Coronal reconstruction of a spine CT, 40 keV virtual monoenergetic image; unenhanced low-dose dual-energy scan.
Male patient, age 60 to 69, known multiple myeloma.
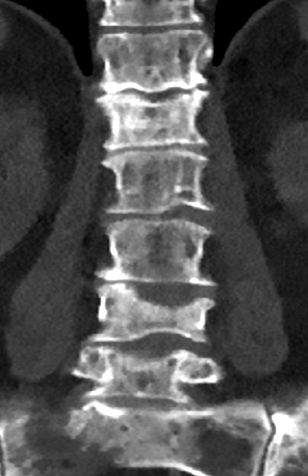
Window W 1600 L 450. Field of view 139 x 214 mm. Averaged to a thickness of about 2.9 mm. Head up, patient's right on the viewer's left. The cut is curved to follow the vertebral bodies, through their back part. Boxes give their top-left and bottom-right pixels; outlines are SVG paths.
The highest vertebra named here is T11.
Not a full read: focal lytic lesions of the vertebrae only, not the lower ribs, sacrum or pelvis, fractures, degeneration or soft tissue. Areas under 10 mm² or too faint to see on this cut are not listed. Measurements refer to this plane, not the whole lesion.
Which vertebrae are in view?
Levels shown: T11 to L5.
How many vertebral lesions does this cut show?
Five lytic lesions.
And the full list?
Lytic lesion, 12 by 4 mm, at x1=179 y1=38 x2=189 y2=63.
Lytic lesion, 8 by 3 mm, at x1=177 y1=191 x2=193 y2=198.
Lytic lesion, 18 by 11 mm, seen as 2 separate areas, of which the first was measured, x1=144 y1=227 x2=167 y2=265 and x1=185 y1=235 x2=195 y2=257.
Lytic lesion, 4 by 3 mm, at x1=105 y1=298 x2=113 y2=306.
Lytic lesion, 10 by 6 mm, at x1=136 y1=373 x2=158 y2=386.